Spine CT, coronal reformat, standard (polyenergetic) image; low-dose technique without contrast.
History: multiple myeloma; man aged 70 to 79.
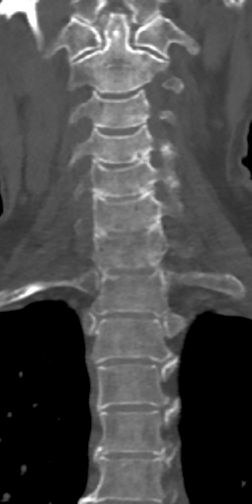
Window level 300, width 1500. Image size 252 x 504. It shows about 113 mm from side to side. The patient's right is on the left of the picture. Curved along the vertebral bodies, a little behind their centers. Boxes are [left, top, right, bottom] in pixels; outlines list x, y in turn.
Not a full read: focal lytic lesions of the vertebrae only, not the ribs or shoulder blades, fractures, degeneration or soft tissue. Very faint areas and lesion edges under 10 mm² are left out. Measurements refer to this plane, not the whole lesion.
The image shows C1 to T5.
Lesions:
[{"label": "lytic lesion", "size": "7 x 6 mm", "location": "[73, 68, 87, 81]"},
{"label": "lytic lesion", "size": "12 x 5 mm", "location": "[103, 376, 116, 401]"},
{"label": "lytic lesion", "size": "5 x 4 mm", "location": "[106, 428, 115, 437]"},
{"label": "lytic lesion", "size": "8 x 6 mm", "location": "[141, 427, 154, 442]"}]